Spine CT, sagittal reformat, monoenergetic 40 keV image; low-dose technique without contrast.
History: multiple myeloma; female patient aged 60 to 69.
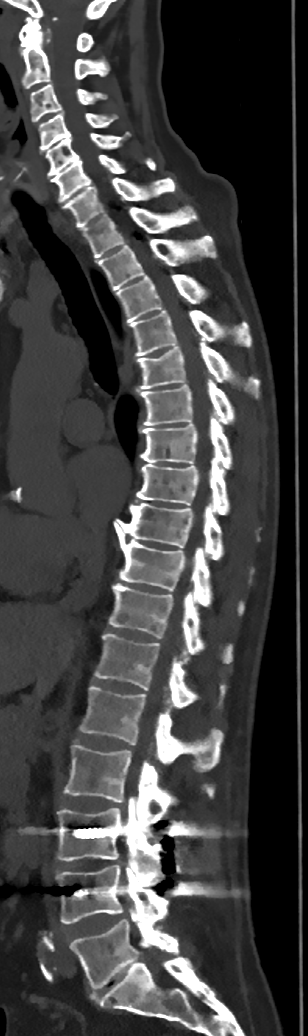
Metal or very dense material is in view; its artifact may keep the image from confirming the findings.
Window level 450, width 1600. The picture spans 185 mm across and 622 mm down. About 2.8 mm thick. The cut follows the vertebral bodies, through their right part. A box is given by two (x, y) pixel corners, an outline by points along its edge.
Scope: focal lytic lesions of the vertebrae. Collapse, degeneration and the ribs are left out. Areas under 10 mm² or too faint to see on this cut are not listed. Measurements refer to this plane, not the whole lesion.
Vertebrae in view: C1 to L5.
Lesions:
- Focal osteolytic lesion, 0.6 x 0.4 cm, at (61, 147)-(69, 155).
- Focal osteolytic lesion, 0.7 x 0.4 cm, at (158, 245)-(166, 253).
- Focal osteolytic lesion, 0.6 x 0.4 cm, at (161, 479)-(168, 487).
- Focal osteolytic lesion, 0.6 x 0.5 cm, at (146, 512)-(153, 520).
- Focal osteolytic lesion, 0.4 x 0.3 cm, at (182, 519)-(187, 525).
- Focal osteolytic lesion, 0.5 x 0.3 cm, at (108, 944)-(113, 951).